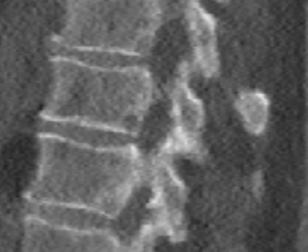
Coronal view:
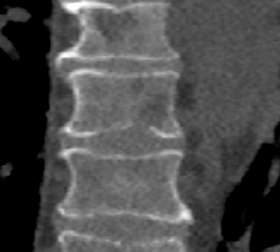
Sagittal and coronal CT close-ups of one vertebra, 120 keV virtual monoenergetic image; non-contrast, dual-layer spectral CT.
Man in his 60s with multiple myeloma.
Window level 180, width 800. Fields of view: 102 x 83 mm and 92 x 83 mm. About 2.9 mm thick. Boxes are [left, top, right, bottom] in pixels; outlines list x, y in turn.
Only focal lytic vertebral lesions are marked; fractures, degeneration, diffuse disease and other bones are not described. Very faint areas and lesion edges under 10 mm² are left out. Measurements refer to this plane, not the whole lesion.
The pictures show the thoracic spine.
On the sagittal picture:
13 x 8 mm osteolytic lesion, at [57, 83, 88, 115].
6 x 5 mm osteolytic lesion, at [52, 142, 68, 158].
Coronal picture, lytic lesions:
- 5 x 3 mm osteolytic lesion, at [83, 45, 96, 53].
- 14 x 12 mm osteolytic lesion, at [94, 9, 134, 46].
- 5 x 4 mm osteolytic lesion, at [130, 78, 143, 91].
- 14 x 9 mm osteolytic lesion, at [134, 94, 167, 128].
- 15 x 11 mm osteolytic lesion, at [72, 154, 110, 190].
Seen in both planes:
The lesion at [57, 83, 88, 115] (sagittal) is the one at [134, 94, 167, 128] (coronal): 10 mm front to back, 11 mm side to side, 11 mm tall.